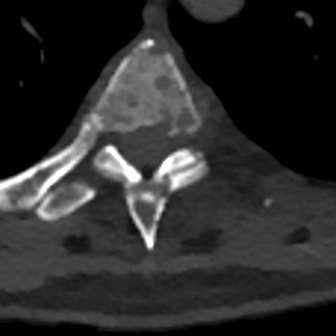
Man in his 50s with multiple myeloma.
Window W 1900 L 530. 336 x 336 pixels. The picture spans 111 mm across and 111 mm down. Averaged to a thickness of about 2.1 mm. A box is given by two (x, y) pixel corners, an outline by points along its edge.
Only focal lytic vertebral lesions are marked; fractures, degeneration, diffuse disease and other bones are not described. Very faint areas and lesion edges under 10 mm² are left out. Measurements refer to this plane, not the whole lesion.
Transverse CT image centered on the spine, monoenergetic 40 keV image; unenhanced low-dose dual-energy scan.
Region: thoracic spine.
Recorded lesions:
[{"label": "osteolytic lesion", "size": "5 x 4 mm", "location": "(150, 43)-(164, 54)"},
{"label": "osteolytic lesion", "size": "6 x 5 mm", "location": "(156, 75)-(170, 89)"},
{"label": "osteolytic lesion", "size": "6 x 5 mm", "location": "(177, 108)-(194, 125)"}]